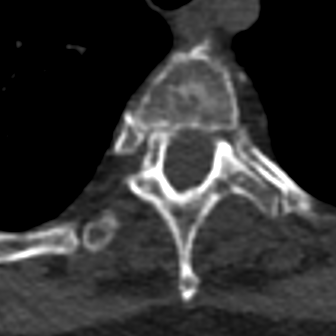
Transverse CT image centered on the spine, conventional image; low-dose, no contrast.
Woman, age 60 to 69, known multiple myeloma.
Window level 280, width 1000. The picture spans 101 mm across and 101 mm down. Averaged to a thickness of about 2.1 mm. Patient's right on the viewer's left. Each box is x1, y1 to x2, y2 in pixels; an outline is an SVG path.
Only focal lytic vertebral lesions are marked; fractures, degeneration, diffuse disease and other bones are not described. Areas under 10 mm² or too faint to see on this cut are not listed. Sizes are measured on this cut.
Thoracic spine.
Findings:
| Finding | Size | Location |
|---|---|---|
| focal lytic lesion | 1.4 x 0.5 cm | seen as 2 separate areas, of which the first was measured, outline M177 66L184 70V77L166 89L161 103H155L150 97L154 86Z and outline M193 63H206L218 72L222 90L213 87L206 75L196 74L192 67Z |